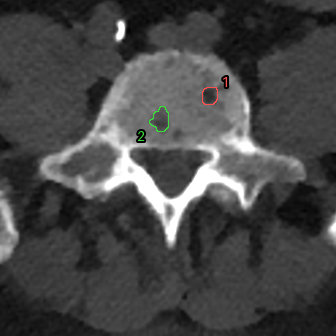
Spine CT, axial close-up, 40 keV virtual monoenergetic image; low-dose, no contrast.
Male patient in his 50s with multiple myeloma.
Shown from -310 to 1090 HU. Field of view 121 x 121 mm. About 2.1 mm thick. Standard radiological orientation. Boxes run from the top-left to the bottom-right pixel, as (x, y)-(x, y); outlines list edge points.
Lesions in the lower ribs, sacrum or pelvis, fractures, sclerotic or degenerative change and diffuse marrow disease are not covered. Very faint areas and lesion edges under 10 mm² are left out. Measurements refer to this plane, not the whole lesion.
Region: lumbar spine.
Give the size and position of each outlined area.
1. 7 by 5 mm focal lytic lesion, at (203, 88)-(216, 103).
2. 9 by 6 mm focal lytic lesion, at (150, 107)-(167, 130).